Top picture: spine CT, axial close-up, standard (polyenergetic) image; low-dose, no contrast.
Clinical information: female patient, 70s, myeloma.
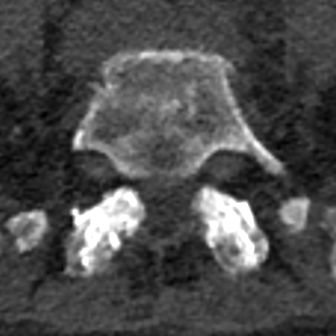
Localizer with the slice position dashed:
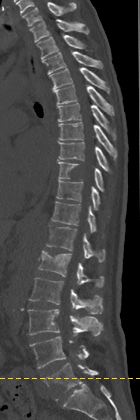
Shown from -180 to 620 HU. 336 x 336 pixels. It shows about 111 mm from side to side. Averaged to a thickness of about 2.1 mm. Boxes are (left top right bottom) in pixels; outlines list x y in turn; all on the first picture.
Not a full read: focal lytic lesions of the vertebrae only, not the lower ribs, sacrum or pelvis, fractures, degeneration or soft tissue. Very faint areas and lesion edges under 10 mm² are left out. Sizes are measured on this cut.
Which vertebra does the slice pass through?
This is L5.
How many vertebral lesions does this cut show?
Three osteolytic lesions.
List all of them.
- Osteolytic lesion, 16 by 11 mm, outline (103 109 118 109 121 114 136 115 137 126 133 126 124 134 113 137 107 143 94 136 97 113).
- Osteolytic lesion, 11 by 8 mm, outline (160 136 170 143 170 151 174 153 173 161 168 167 156 166 147 154 147 145 152 141 157 141).
- Osteolytic lesion, 17 by 8 mm, outline (198 106 213 106 223 116 226 124 216 126 213 131 192 131 183 128 177 122 177 110 181 109 186 120 195 120).